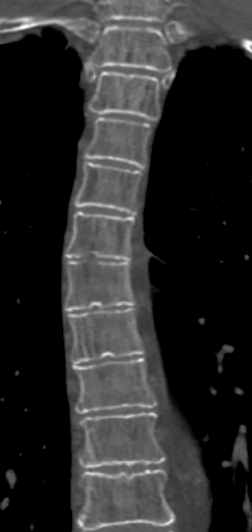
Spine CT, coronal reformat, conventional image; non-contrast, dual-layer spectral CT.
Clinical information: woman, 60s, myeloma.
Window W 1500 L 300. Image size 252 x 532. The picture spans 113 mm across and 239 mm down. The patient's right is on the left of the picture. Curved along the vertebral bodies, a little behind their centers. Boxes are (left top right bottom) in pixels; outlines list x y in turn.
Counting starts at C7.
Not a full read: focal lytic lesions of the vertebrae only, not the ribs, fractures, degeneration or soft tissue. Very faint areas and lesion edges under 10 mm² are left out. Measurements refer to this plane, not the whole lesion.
Vertebrae in view: C7 to T10.
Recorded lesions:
- Focal lytic lesion, 0.8 x 0.4 cm, at (96 90 105 106).
- Focal lytic lesion, 0.7 x 0.3 cm, at (148 95 154 110).
- Focal lytic lesion, 1.6 x 0.6 cm, outline (92 169 97 171 94 194 92 194 88 200 81 201 80 198 87 185 89 172).
- Focal lytic lesion, 0.8 x 0.4 cm, at (79 238 94 248).
- Focal lytic lesion, 0.6 x 0.3 cm, at (83 264 89 275).
- Focal lytic lesion, 1.1 x 0.3 cm, seen as 2 separate areas, of which the first was measured, (85 334 92 357) and (93 342 99 353).
- Focal lytic lesion, 0.4 x 0.3 cm, at (102 431 111 438).
- Focal lytic lesion, 0.8 x 0.5 cm, at (127 423 138 439).
- Focal lytic lesion, 0.4 x 0.3 cm, at (107 505 116 513).
- Focal lytic lesion, 2.0 x 1.2 cm, at (135 481 162 518).